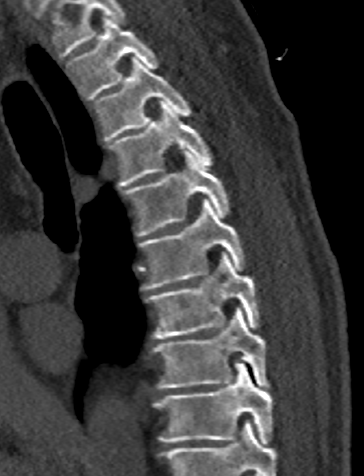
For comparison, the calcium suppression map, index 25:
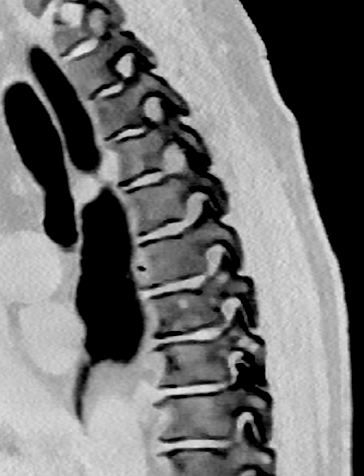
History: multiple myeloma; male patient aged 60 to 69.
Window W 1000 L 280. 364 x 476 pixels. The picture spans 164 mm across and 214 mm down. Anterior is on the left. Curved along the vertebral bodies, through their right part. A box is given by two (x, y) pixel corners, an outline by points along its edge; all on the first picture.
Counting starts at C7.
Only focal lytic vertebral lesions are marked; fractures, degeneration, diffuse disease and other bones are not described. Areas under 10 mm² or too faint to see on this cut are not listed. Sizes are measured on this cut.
Top picture: sagittal CT reformat of the spine, conventional reconstruction; non-contrast, dual-layer spectral CT.
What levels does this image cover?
Vertebrae in view: C7 to T10.
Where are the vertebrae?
C7: (24, 0)-(49, 16); T1: (52, 0)-(125, 57); T2: (66, 18)-(158, 98); T3: (94, 58)-(191, 140); T4: (111, 101)-(212, 186); T5: (125, 151)-(228, 235); T6: (139, 200)-(245, 289); T7: (148, 253)-(258, 338); T8: (153, 308)-(269, 389); T9: (155, 364)-(273, 443); T10: (165, 422)-(275, 475)
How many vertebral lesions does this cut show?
One focal osteolytic lesion.
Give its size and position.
- Focal osteolytic lesion, 11 mm, at (61, 4)-(82, 26).